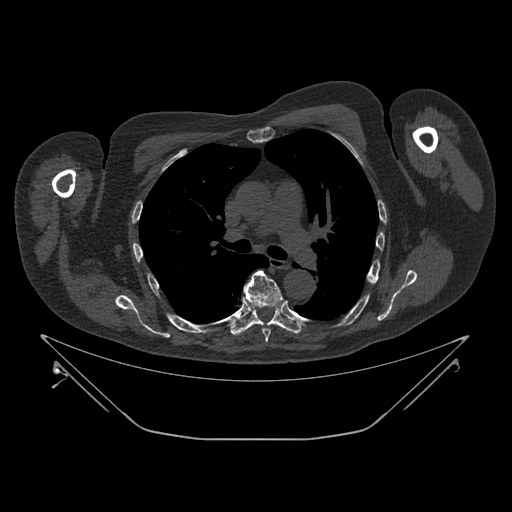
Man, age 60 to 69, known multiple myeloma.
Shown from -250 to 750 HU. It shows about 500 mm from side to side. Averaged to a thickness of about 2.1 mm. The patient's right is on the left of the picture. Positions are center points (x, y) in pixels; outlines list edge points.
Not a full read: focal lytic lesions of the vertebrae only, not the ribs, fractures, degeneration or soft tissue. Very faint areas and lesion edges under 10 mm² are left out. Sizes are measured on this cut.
CT, axial slice, full field of view, conventional image; unenhanced low-dose dual-energy scan.
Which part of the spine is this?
The slice lies in the thoracic spine.
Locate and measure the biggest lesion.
Focal lytic lesion, 1.4 x 0.6 cm, at center (256, 289).
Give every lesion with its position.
- Focal lytic lesion, 1.4 x 0.6 cm, at center (256, 289).
- Focal lytic lesion, 0.5 x 0.4 cm, at center (271, 283).